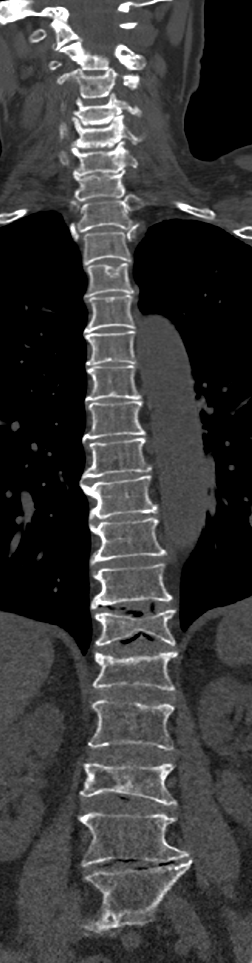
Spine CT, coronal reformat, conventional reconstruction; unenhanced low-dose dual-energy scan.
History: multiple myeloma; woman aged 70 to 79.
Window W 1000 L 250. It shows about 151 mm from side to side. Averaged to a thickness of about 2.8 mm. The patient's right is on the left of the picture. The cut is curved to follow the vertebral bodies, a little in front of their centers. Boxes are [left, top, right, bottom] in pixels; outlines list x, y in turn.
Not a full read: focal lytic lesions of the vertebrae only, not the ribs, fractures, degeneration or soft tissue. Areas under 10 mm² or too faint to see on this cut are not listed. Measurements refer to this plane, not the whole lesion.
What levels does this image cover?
The image shows C1 to L5.
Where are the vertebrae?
C1: [30, 21, 136, 48]; C2: [50, 42, 145, 69]; C3: [57, 68, 138, 98]; C4: [75, 94, 140, 125]; C5: [60, 115, 142, 147]; C6: [59, 142, 137, 176]; C7: [74, 172, 124, 201]; T1: [78, 201, 131, 231]; T2: [84, 233, 129, 263]; T3: [87, 263, 132, 296]; T4: [85, 295, 134, 331]; T5: [86, 331, 135, 364]; T6: [87, 366, 140, 399]; T7: [85, 402, 144, 438]; T8: [83, 438, 151, 477]; T9: [82, 476, 157, 517]; T10: [90, 519, 165, 563]; T11: [91, 564, 171, 608]; T12: [95, 610, 174, 644]; L1: [93, 652, 177, 689]; L2: [88, 700, 173, 749]; L3: [81, 764, 175, 804]; L4: [79, 813, 187, 865]; L5: [86, 862, 190, 929]
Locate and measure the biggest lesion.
Lytic lesion, 16 x 7 mm, seen as 3 separate areas, of which the first was measured, [94, 369, 106, 395], [113, 369, 120, 394] and [127, 382, 132, 394]; about 110 HU inside.
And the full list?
Lytic lesion, 16 x 7 mm, seen as 3 separate areas, of which the first was measured, [94, 369, 106, 395], [113, 369, 120, 394] and [127, 382, 132, 394]; about 110 HU inside.
Lytic lesion, 6 x 3 mm, at [112, 460, 117, 468].
Lytic lesion, 14 x 9 mm, at [144, 667, 162, 683]; about 60 HU inside.
Lytic lesion, 14 x 11 mm, at [92, 770, 115, 788]; about 30 HU inside.